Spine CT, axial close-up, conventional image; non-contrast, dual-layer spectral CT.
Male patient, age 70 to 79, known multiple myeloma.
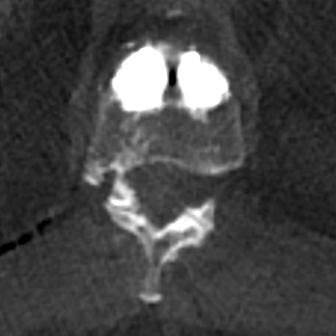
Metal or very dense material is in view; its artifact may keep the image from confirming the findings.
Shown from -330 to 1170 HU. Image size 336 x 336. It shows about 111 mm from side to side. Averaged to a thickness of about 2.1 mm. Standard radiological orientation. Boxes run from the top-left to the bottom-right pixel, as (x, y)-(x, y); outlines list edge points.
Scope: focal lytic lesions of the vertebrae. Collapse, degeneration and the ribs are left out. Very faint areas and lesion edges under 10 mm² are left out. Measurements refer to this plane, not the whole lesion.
The slice lies in the thoracic spine.
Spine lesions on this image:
No focal lytic lesion is marked on this image.